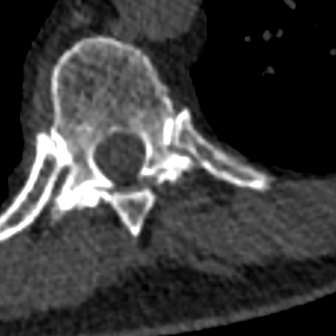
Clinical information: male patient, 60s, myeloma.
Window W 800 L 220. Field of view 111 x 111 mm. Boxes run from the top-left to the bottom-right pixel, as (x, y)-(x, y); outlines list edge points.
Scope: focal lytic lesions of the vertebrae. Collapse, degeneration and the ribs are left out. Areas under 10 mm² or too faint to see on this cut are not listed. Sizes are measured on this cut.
Spine CT, axial close-up, conventional image; non-contrast, dual-layer spectral CT.
Thoracic spine.
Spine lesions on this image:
Lytic lesion, 6 mm, at (81, 78)-(91, 95).
Lytic lesion, 8 mm, at (140, 89)-(160, 108).